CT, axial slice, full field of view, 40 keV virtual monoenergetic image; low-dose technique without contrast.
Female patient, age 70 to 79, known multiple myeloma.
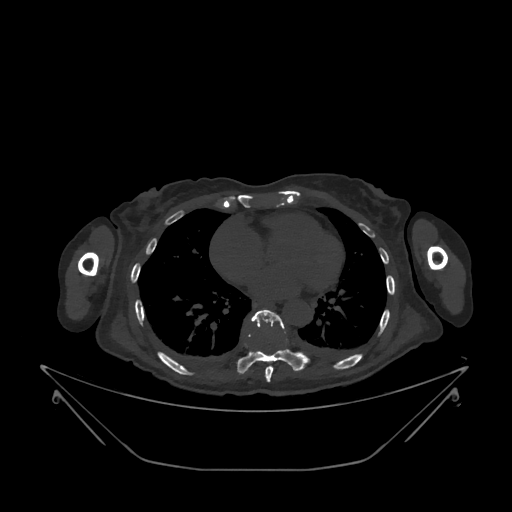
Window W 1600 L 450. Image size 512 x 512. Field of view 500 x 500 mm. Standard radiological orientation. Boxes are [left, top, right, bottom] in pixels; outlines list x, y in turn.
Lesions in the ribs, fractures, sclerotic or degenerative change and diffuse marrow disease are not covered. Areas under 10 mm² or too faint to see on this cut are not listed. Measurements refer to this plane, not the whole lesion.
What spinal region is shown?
Thoracic spine.
Vertebra: [237, 310, 305, 372].
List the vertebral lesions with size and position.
- Osteolytic lesion, 4.3 x 3.5 cm, seen as 2 separate areas, of which the first was measured, outline [260, 316, 266, 323, 270, 322, 271, 327, 275, 321, 279, 322, 279, 325, 283, 329, 287, 348, 276, 349, 272, 344, 268, 343, 264, 346, 262, 351, 252, 350, 251, 326, 252, 322, 255, 321, 258, 327, 261, 325] and [264, 316, 269, 318].